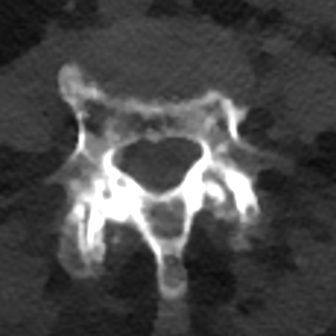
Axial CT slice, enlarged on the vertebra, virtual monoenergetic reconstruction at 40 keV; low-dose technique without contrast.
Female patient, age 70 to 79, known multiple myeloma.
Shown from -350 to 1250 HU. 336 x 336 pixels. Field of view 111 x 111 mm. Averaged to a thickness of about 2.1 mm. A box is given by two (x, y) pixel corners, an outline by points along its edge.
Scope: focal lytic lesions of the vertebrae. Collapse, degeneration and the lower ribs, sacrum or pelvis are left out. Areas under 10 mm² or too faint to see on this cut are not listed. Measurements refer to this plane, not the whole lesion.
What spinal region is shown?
Lumbar spine.
Levels in the slice: L4 and L5.
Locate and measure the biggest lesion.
11 x 8 mm osteolytic lesion, at (85, 102)-(109, 133).
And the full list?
11 x 8 mm osteolytic lesion, at (85, 102)-(109, 133).
9 x 4 mm osteolytic lesion, at (134, 115)-(160, 129).